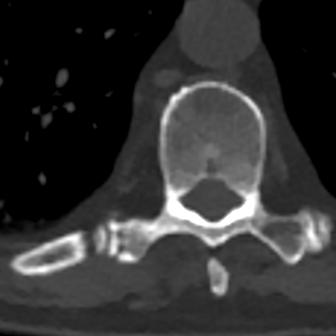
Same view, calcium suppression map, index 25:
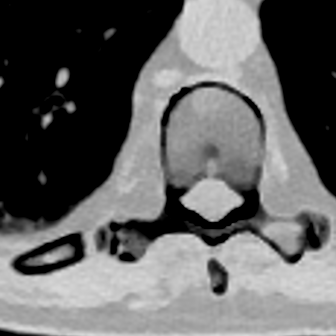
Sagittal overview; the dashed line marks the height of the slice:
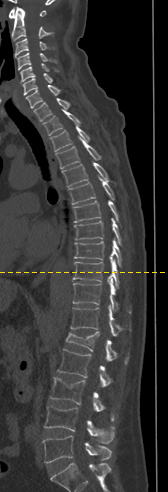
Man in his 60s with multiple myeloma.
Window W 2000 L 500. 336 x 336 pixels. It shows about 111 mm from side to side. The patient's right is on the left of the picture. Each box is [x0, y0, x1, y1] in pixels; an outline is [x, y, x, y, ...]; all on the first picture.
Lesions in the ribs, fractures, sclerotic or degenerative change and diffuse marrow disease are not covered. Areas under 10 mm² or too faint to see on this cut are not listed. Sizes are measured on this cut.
First image: transverse CT image centered on the spine, 40 keV virtual monoenergetic image; low-dose, no contrast.
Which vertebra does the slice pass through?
The slice cuts parts of T9 and T10.
The vertebra's cross-section is at [120, 82, 305, 262].
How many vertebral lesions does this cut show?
One focal osteolytic lesion.
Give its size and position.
Focal osteolytic lesion, 16 x 8 mm, at [191, 88, 239, 113].